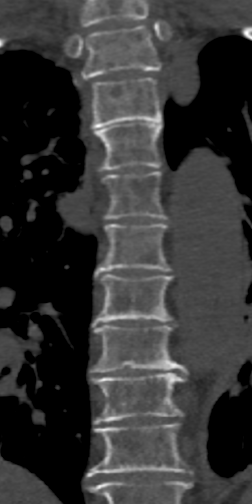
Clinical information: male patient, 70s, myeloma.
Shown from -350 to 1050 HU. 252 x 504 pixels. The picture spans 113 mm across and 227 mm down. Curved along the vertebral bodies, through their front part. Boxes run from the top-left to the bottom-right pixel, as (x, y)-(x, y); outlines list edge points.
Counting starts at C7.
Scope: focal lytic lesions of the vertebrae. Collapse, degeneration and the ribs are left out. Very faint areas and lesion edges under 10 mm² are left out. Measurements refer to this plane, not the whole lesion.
Coronal CT reformat of the spine, conventional image; low-dose technique without contrast.
Levels shown: C7 to T10.
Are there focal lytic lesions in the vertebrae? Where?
| Finding | Size | Location |
|---|---|---|
| osteolytic lesion | partly shown | (109, 0)-(121, 13) |
| osteolytic lesion | 6 x 5 mm | (110, 86)-(121, 96) |
| osteolytic lesion | 8 x 3 mm | (133, 96)-(140, 112) |
| osteolytic lesion | 13 x 11 mm, attenuation near 60 HU | (129, 177)-(154, 201) |
| osteolytic lesion | 10 x 6 mm | (140, 247)-(157, 262) |
| osteolytic lesion | 16 x 8 mm, attenuation near 60 HU | (112, 292)-(147, 311) |
| osteolytic lesion | 17 x 11 mm, attenuation near 80 HU | in 2 parts (size of the first), (133, 380)-(165, 412) and outline (115, 384) (130, 385) (132, 387) (128, 397) (122, 396) (127, 391) (125, 389) (120, 393) (116, 409) (112, 408) (107, 400) |
| osteolytic lesion | 13 x 9 mm, attenuation near 60 HU | (112, 430)-(139, 451) |